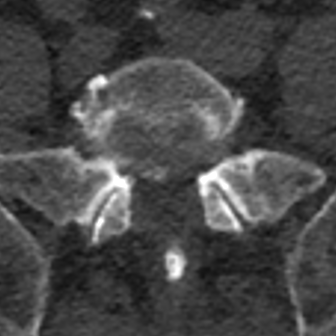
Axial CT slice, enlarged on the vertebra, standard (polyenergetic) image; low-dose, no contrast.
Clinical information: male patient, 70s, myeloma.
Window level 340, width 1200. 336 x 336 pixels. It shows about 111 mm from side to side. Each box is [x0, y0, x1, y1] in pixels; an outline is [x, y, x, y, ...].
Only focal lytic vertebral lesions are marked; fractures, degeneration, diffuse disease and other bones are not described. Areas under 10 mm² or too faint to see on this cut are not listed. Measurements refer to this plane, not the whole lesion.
Lumbar spine.
This is L5.
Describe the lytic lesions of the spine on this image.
No focal lytic lesion is marked on this image.